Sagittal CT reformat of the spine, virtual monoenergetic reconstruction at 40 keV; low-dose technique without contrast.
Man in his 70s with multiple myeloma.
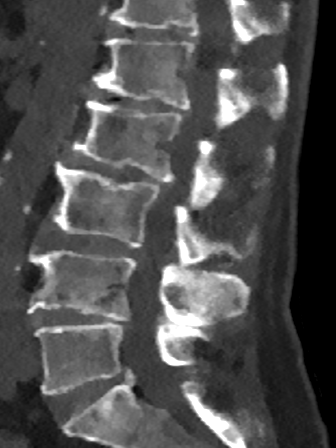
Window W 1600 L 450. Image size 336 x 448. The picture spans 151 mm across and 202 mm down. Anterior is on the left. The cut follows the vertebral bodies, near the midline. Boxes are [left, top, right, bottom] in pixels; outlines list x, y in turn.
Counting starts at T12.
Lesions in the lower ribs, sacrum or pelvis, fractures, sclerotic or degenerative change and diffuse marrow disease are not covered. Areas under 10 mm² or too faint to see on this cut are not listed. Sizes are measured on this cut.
Levels shown: T12 to L5.
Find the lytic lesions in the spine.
- 12 by 9 mm osteolytic lesion, outline [108, 117, 119, 117, 126, 120, 126, 126, 117, 134, 119, 140, 114, 143, 112, 142, 113, 139, 110, 136, 107, 136, 109, 125, 106, 120].
- 15 by 7 mm osteolytic lesion, outline [116, 283, 122, 283, 124, 287, 117, 292, 118, 297, 110, 303, 111, 311, 106, 311, 102, 308, 100, 299, 107, 295, 109, 292, 108, 287].